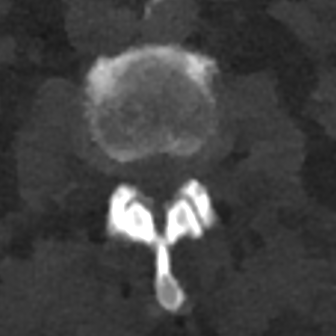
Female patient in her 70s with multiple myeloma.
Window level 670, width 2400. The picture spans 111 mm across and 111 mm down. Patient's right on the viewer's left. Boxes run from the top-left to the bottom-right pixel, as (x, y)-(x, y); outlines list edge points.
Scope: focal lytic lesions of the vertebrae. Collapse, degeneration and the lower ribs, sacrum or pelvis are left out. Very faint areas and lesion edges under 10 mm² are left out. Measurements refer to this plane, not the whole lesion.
Axial CT slice, enlarged on the vertebra, 40 keV virtual monoenergetic image; unenhanced low-dose dual-energy scan.
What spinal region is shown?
Lumbar spine.
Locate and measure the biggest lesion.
No focal lytic lesion is marked on this image.